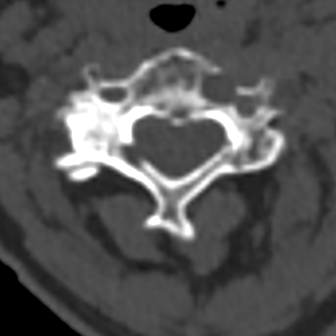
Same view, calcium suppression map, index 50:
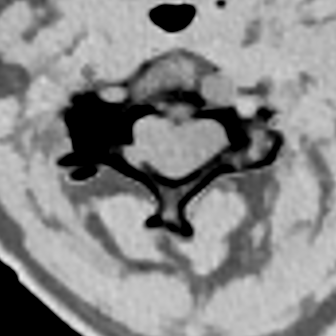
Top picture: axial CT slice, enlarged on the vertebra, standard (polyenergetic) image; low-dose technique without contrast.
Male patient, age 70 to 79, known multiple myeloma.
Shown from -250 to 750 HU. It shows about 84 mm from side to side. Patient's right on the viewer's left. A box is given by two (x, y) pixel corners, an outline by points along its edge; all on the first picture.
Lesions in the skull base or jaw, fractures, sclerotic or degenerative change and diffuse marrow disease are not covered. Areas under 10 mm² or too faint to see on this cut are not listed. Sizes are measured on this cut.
Cervical spine.
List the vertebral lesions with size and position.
Focal osteolytic lesion, 6 x 3 mm, at (139, 76)-(158, 94). 10 x 7 mm focal osteolytic lesion, at (202, 75)-(236, 102).
Total: two focal osteolytic lesions. The largest measures 10 x 7 mm.